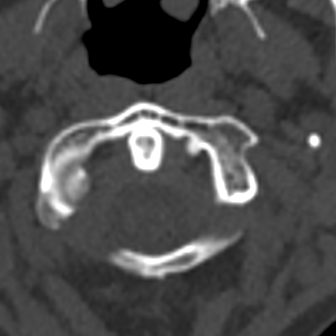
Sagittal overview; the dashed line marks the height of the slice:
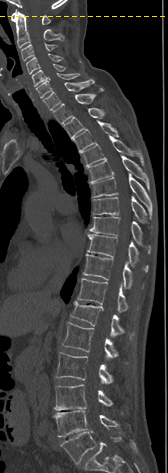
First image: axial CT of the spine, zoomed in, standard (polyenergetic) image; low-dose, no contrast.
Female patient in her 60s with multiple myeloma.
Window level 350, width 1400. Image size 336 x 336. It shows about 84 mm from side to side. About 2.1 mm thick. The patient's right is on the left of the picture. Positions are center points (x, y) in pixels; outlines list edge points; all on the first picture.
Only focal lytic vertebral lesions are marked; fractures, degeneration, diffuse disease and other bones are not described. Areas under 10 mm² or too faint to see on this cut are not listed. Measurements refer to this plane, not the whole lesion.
The slice cuts parts of C1 and C2.
Recorded lesions:
No lytic lesion was outlined on this cut.